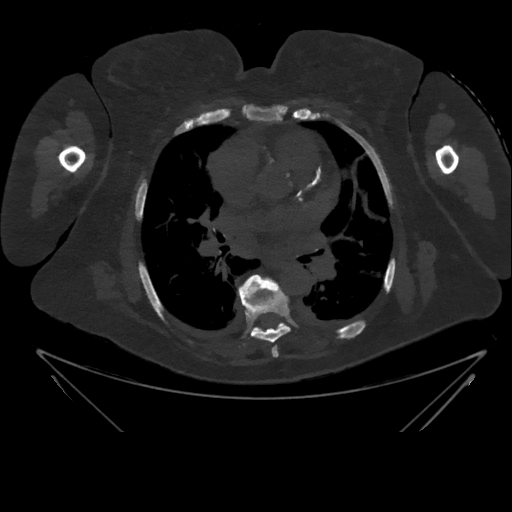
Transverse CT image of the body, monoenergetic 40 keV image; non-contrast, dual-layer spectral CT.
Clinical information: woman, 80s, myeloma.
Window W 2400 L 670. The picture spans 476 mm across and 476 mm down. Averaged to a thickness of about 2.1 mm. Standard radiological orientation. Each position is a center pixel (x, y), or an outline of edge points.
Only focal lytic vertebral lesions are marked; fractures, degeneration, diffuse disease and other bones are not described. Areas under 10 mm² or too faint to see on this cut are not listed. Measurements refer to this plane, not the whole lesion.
Region: thoracic spine.
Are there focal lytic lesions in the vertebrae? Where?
No focal lytic lesion is marked on this image.